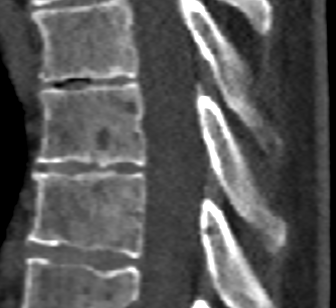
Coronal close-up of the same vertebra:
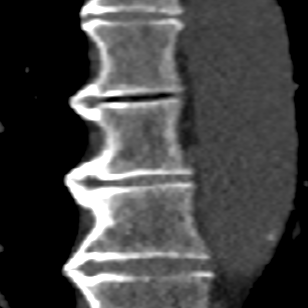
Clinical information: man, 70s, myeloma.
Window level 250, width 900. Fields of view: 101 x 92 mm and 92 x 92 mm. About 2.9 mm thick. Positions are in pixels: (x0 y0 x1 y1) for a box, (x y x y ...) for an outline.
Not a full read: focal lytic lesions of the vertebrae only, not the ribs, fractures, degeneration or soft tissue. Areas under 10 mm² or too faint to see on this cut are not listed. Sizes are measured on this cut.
Sagittal and coronal CT close-ups of one vertebra, standard (polyenergetic) image; non-contrast, dual-layer spectral CT.
The pictures show the thoracic spine.
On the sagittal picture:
[{"label": "lytic lesion", "size": "9 x 4 mm", "location": "outline (54 122 62 124 73 136 72 143 62 143 58 134 48 128)"},
{"label": "lytic lesion", "size": "6 x 4 mm", "location": "(97 129 109 149)"}]
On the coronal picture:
[{"label": "lytic lesion", "size": "10 x 5 mm", "location": "outline (148 120 151 122 152 133 160 135 164 142 153 154 152 146 146 142 142 132 142 125)"}]
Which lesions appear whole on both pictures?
The lesion at (48 122 73 143) (sagittal) is the one at (142 120 164 154) (coronal): 8 mm front to back, 7 mm side to side, 10 mm tall.